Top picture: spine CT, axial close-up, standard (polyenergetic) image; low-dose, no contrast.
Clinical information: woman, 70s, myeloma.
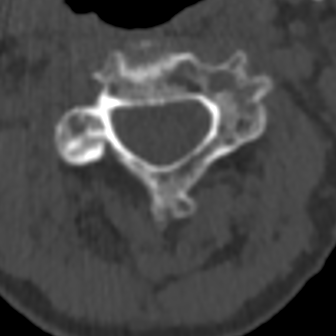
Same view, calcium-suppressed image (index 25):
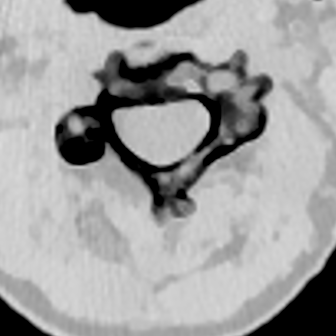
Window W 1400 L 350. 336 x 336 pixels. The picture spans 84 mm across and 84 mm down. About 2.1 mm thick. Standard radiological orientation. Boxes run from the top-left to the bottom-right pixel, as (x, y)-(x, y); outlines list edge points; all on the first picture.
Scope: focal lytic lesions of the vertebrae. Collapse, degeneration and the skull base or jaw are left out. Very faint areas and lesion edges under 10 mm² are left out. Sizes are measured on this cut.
The slice lies in the cervical spine.
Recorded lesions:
9 mm focal lytic lesion, at (167, 63)-(199, 92).
In all, one focal lytic lesion on this image.